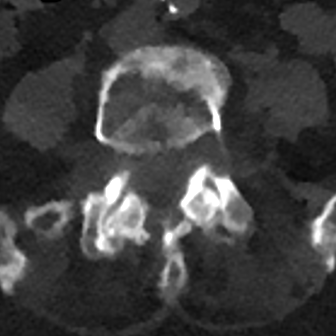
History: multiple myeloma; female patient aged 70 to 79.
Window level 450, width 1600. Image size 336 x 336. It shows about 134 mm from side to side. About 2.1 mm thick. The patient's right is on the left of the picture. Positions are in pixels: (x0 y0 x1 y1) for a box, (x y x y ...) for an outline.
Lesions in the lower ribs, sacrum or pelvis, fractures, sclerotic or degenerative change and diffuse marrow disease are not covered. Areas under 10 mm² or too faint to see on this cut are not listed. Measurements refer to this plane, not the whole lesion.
Transverse CT image centered on the spine, 40 keV virtual monoenergetic image; low-dose, no contrast.
Region: lumbar spine.
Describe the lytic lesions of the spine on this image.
| Finding | Size | Location |
|---|---|---|
| focal lytic lesion | 1.8 x 0.9 cm | outline (191 89 195 91 198 101 205 104 211 117 210 120 207 121 200 116 193 107 189 107 187 112 186 105 183 102 173 102 177 93) |